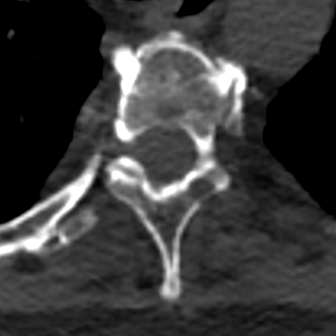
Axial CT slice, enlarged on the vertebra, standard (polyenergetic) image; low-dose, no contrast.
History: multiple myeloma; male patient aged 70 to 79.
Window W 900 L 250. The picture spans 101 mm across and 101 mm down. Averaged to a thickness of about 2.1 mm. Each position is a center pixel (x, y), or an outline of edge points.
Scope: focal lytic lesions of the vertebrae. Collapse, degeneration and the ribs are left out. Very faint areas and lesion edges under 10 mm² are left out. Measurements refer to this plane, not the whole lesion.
The slice lies in the thoracic spine.
Spine lesions on this image:
Focal osteolytic lesion, 8 by 5 mm, outline (161, 103) (179, 106) (182, 112) (171, 118) (161, 118) (157, 114) (157, 107). 14 by 8 mm focal osteolytic lesion, outline (175, 51) (197, 58) (204, 68) (204, 72) (198, 75) (201, 88) (197, 92) (192, 91) (187, 83) (181, 82) (179, 72) (173, 68).
In all, two focal osteolytic lesions on this image. Largest: 14 by 8 mm.